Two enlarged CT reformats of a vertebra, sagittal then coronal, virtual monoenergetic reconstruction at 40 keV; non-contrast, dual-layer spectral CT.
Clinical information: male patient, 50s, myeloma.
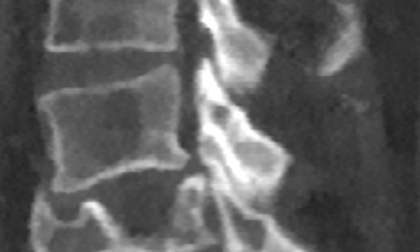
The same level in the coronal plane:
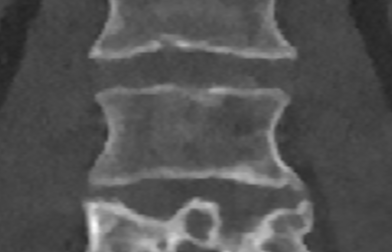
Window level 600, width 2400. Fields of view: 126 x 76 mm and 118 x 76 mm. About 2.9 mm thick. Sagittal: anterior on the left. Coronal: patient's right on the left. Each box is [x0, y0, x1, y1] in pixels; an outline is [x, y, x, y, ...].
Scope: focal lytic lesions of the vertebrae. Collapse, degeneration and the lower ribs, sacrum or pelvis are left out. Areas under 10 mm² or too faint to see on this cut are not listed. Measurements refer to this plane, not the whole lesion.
The pictures show the lumbar spine.
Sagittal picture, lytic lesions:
Partly shown focal osteolytic lesion, at [54, 0, 81, 42]. 9 x 8 mm focal osteolytic lesion, at [106, 90, 134, 119]. 13 x 6 mm focal osteolytic lesion, outline [235, 214, 240, 214, 244, 220, 260, 222, 264, 231, 260, 249, 256, 249, 249, 242, 249, 234, 236, 223, 233, 218].
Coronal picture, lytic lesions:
9 x 7 mm focal osteolytic lesion, outline [134, 104, 154, 110, 148, 122, 149, 129, 146, 131, 138, 132, 137, 123, 140, 115, 128, 111, 128, 107]. Focal osteolytic lesion, 14 x 9 mm, outline [229, 97, 240, 99, 241, 109, 249, 111, 256, 122, 264, 121, 263, 125, 250, 133, 235, 135, 232, 132, 232, 124, 222, 118, 224, 104]. Focal osteolytic lesion, 9 x 7 mm, at [186, 211, 211, 238].
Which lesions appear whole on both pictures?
The lesion at [106, 90, 134, 119] (sagittal) is the one at [222, 97, 264, 135] (coronal): 8 mm front to back, 13 mm side to side, 12 mm tall.